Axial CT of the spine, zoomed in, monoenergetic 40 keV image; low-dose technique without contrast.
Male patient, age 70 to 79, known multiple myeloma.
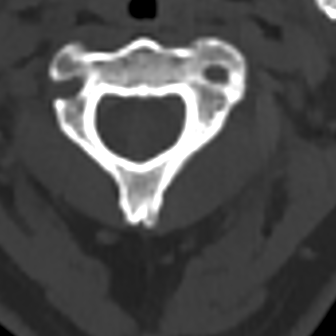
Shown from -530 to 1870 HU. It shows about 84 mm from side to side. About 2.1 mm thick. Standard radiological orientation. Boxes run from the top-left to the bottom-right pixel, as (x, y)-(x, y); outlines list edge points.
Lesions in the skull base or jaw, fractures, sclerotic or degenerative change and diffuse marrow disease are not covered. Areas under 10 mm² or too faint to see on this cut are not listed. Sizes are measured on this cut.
This is C2.
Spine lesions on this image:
No lytic lesion is recorded on this cut.